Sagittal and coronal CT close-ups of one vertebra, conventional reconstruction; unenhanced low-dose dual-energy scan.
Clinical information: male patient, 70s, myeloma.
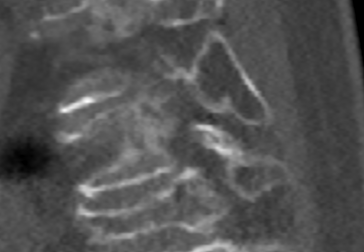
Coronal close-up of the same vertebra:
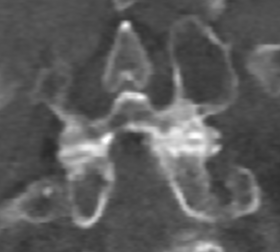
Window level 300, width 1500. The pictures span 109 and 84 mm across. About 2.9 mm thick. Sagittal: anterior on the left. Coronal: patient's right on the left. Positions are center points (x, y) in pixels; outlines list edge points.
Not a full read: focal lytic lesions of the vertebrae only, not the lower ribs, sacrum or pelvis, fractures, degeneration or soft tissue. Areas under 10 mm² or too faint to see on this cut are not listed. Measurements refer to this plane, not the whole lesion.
The pictures show the thoracic and lumbar spine.
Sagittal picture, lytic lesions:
23 x 12 mm lytic lesion, outline (215, 50) (221, 51) (236, 70) (241, 85) (260, 106) (258, 113) (248, 117) (227, 93) (214, 98) (203, 89) (203, 66).
8 x 5 mm lytic lesion, in 2 parts (size of the first), center (191, 206) and center (180, 193).
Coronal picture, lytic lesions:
16 x 12 mm lytic lesion, at center (203, 76).
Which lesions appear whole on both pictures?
Sagittal center (231, 83) matches coronal center (203, 76); AP 17 mm, transverse 12 mm, craniocaudal 20 mm.